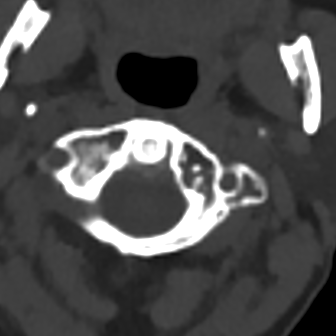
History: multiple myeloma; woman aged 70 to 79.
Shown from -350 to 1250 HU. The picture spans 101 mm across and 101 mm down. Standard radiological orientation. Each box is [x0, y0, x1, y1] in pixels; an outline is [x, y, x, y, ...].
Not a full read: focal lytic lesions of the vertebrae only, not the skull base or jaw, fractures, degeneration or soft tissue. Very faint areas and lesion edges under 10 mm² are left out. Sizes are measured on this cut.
Spine CT, axial close-up, virtual monoenergetic reconstruction at 40 keV; unenhanced low-dose dual-energy scan.
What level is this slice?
The slice cuts parts of C1 and C2.
C1 lies at [53, 118, 267, 254].
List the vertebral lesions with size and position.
11 by 8 mm lytic lesion, outline [187, 146, 199, 152, 211, 165, 203, 171, 199, 164, 193, 164, 189, 169, 191, 176, 188, 181, 184, 169].